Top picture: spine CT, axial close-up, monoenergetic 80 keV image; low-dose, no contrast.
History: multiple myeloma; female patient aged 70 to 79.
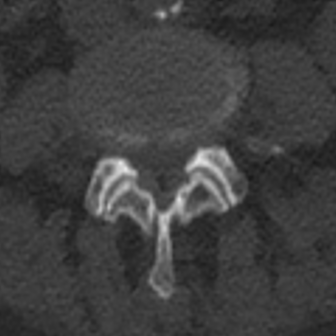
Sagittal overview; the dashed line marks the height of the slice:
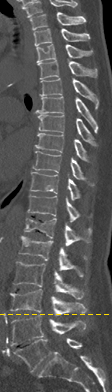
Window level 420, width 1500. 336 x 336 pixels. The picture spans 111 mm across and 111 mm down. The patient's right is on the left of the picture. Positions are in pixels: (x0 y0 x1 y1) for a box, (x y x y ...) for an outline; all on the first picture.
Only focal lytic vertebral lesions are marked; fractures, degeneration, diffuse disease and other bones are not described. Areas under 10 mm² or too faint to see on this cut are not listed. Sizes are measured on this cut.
Levels in the slice: L3 and L4.
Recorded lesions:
No lytic lesion is recorded on this cut.